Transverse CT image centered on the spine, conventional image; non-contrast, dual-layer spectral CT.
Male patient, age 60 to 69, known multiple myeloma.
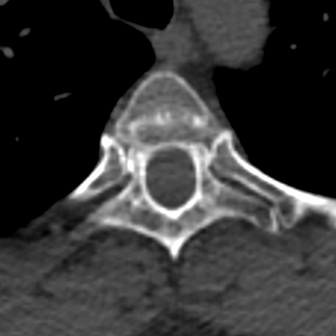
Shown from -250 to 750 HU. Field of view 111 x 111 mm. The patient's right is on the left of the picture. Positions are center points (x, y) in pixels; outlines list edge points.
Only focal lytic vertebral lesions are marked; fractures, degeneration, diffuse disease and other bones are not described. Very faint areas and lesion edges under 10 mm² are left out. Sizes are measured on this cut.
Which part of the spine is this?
Thoracic spine.
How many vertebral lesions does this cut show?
No lytic lesion was outlined on this cut.